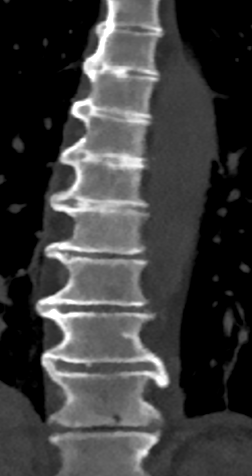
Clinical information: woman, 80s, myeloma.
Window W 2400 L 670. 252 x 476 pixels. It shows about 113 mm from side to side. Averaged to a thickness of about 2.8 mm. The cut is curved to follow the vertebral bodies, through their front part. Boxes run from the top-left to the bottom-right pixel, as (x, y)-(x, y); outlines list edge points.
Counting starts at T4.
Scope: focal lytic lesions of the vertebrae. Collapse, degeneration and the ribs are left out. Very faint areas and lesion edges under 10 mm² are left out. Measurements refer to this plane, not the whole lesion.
Coronal CT reformat of the spine, 40 keV virtual monoenergetic image; unenhanced low-dose dual-energy scan.
Vertebrae in view: T4 to L1.
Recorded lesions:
No lytic lesion was outlined on this cut.